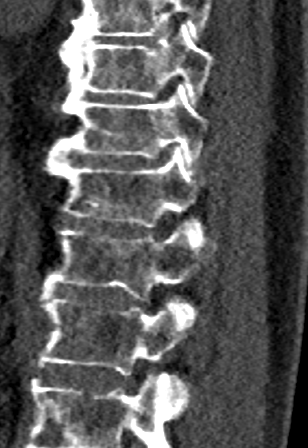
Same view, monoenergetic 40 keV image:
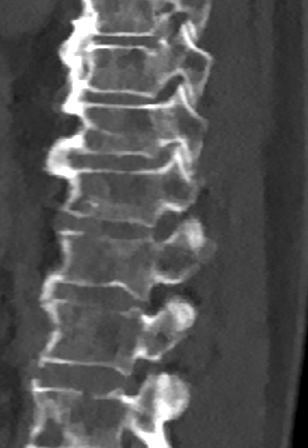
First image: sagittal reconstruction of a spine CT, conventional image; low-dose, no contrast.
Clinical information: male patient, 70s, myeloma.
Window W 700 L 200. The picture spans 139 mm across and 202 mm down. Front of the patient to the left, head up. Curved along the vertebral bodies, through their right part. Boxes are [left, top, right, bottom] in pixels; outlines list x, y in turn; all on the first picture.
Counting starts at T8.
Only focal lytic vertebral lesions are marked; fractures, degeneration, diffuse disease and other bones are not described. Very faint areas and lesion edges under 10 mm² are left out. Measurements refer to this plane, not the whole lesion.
The image shows T8 to L2.
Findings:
Lytic lesion, partly shown, at [135, 0, 152, 19]. 6 x 2 mm lytic lesion, at [101, 52, 106, 65]. Lytic lesion, 13 x 10 mm, outline [134, 48, 143, 53, 141, 61, 143, 68, 140, 71, 138, 71, 131, 62, 125, 63, 123, 66, 118, 65, 119, 57, 127, 55]. 8 x 7 mm lytic lesion, at [87, 131, 102, 147]. Lytic lesion, 12 x 8 mm, outline [90, 108, 107, 109, 110, 115, 108, 119, 111, 121, 109, 125, 107, 127, 100, 127, 97, 120, 88, 114]. 15 x 9 mm lytic lesion, outline [129, 110, 147, 111, 147, 116, 150, 121, 149, 128, 152, 131, 140, 130, 136, 126, 128, 126, 127, 121, 129, 117, 127, 111]. Lytic lesion, 5 x 3 mm, at [111, 185, 117, 194]. 6 x 4 mm lytic lesion, at [133, 177, 143, 190]. Lytic lesion, 13 x 5 mm, at [86, 267, 114, 277]. 8 x 4 mm lytic lesion, at [160, 258, 178, 268]. 16 x 11 mm lytic lesion, outline [99, 323, 114, 323, 119, 327, 115, 336, 115, 341, 119, 344, 115, 355, 108, 354, 107, 343, 95, 336]. 14 x 11 mm lytic lesion, outline [49, 418, 61, 426, 62, 439, 56, 446, 40, 445, 36, 442, 38, 436, 44, 432, 44, 426]. 5 x 3 mm lytic lesion, at [47, 392, 56, 398]. Lytic lesion, 26 x 17 mm, outline [84, 394, 87, 394, 91, 400, 110, 400, 125, 408, 121, 411, 119, 422, 109, 428, 95, 427, 91, 433, 86, 431, 86, 426, 82, 421, 71, 422, 70, 414, 77, 401, 83, 402].
Total: 14 lytic lesions.